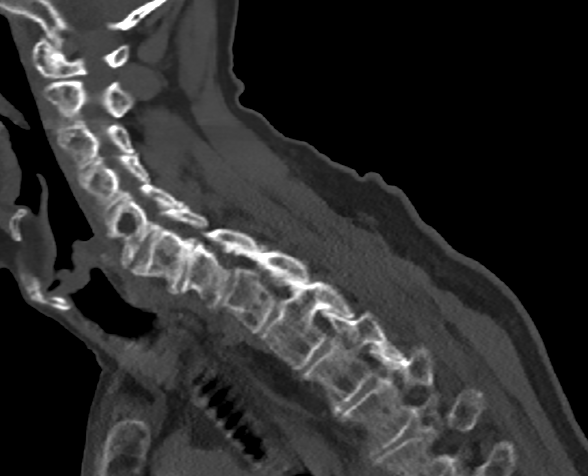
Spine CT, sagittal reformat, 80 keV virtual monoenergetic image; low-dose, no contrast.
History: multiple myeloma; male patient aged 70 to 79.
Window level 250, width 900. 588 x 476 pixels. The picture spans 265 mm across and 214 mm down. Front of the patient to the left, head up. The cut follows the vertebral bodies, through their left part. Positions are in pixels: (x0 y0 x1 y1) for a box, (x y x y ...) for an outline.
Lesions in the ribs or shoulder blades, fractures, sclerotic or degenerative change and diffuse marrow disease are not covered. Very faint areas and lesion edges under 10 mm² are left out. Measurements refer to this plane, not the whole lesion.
Levels shown: C1 to T6.
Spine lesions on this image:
Focal lytic lesion, 7 x 4 mm, at (71 129 80 142). Focal lytic lesion, 7 x 4 mm, at (92 174 100 188). 10 x 8 mm focal lytic lesion, at (118 213 134 234). Focal lytic lesion, 8 x 4 mm, at (157 249 171 264). 6 x 4 mm focal lytic lesion, at (205 290 214 302). Focal lytic lesion, 7 x 4 mm, seen as 2 separate areas, of which the first was measured, (244 312 256 325) and (231 288 244 303). Focal lytic lesion, 6 x 5 mm, at (298 342 308 353). 10 x 7 mm focal lytic lesion, seen as 2 separate areas, of which the first was measured, (333 376 353 391) and (350 363 362 377).
In all, eight focal lytic lesions on this image.